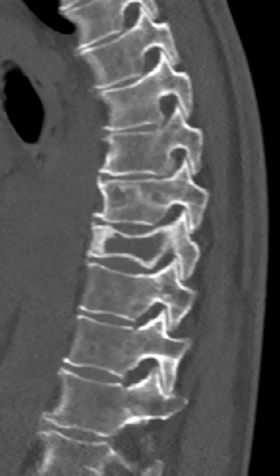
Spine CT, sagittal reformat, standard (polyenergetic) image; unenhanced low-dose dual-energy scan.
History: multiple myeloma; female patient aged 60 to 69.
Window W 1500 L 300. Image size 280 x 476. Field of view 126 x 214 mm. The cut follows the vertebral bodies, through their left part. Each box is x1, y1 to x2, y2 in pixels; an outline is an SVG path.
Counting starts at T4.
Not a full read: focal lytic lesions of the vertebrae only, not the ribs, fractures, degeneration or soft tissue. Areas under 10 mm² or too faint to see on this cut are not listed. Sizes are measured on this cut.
Vertebrae in view: T4 to L1.
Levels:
T4: x1=65 y1=0 x2=157 y2=48
T5: x1=81 y1=8 x2=179 y2=87
T6: x1=98 y1=53 x2=192 y2=130
T7: x1=100 y1=107 x2=202 y2=174
T8: x1=94 y1=161 x2=208 y2=229
T9: x1=87 y1=212 x2=200 y2=278
T10: x1=79 y1=262 x2=196 y2=329
T11: x1=64 y1=312 x2=190 y2=391
T12: x1=42 y1=368 x2=186 y2=436
L1: x1=33 y1=431 x2=163 y2=475
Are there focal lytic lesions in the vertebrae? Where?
Focal lytic lesion, 7 mm, at x1=112 y1=189 x2=124 y2=199. 5 mm focal lytic lesion, at x1=153 y1=193 x2=161 y2=201. 26 mm focal lytic lesion, at x1=106 y1=234 x2=161 y2=260.
In all, three focal lytic lesions on this image. The largest measures 26 mm.